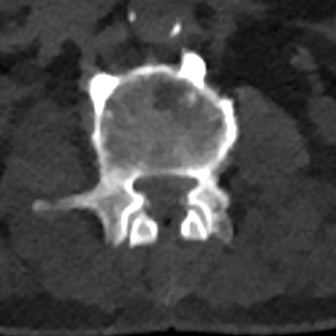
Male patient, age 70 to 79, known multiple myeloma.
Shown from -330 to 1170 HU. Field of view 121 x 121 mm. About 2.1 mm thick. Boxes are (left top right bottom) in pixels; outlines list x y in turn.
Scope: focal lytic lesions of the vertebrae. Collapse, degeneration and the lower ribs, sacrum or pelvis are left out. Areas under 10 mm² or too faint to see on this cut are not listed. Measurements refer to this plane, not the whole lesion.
Spine CT, axial close-up, virtual monoenergetic reconstruction at 40 keV; low-dose, no contrast.
Region: lumbar spine.
The slice cuts parts of L1 and L2.
The vertebra's cross-section is at (35 53 235 245).
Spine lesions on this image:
Focal lytic lesion, 14 x 10 mm, at (154 83 186 111).
In all, one focal lytic lesion on this image.